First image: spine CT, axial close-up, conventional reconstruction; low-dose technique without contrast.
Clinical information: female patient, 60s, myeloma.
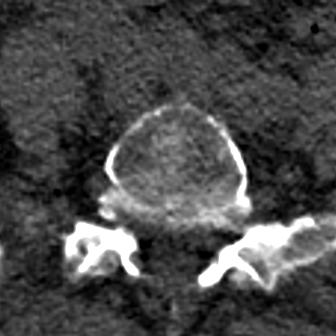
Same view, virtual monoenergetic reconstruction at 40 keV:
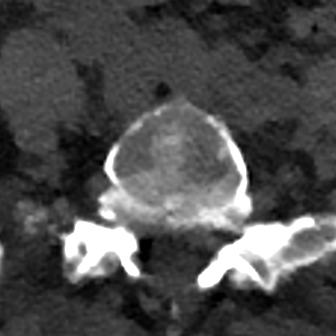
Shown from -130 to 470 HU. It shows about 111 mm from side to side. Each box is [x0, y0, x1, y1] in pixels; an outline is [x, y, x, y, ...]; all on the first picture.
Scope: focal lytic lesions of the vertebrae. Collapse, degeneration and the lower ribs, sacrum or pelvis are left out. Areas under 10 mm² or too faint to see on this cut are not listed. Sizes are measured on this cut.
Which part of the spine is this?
The slice lies in the lumbar spine.
Vertebra: [100, 103, 248, 279].
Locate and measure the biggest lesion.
No lytic lesion is recorded on this cut.